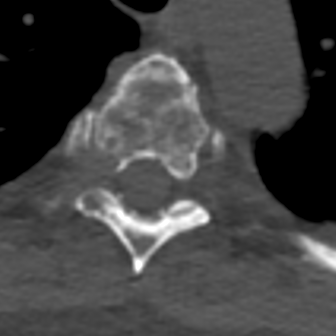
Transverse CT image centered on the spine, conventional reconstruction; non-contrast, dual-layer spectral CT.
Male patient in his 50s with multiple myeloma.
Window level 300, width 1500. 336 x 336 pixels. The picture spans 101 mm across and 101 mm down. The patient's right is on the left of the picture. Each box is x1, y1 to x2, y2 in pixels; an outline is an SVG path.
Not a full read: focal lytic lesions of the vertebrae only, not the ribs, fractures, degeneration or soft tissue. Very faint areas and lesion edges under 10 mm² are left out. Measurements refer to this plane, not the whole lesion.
Thoracic spine.
The vertebra's cross-section is at x1=74 y1=90 x2=208 y2=271.
Lesions:
Lytic lesion, 9 x 6 mm, at x1=114 y1=118 x2=141 y2=136.
Total: one lytic lesion.